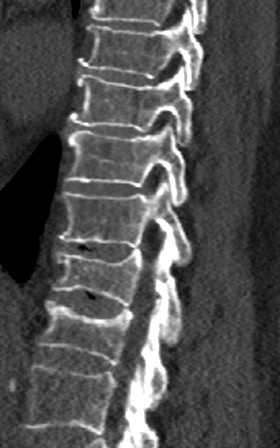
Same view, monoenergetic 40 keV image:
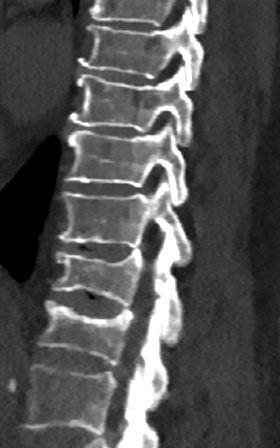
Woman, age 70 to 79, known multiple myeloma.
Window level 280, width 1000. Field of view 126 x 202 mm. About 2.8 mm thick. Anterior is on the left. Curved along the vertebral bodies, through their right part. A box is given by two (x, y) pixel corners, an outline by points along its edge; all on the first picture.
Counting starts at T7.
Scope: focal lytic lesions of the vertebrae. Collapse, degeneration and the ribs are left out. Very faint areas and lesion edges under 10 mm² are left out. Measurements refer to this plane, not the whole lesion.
First image: sagittal CT reformat of the spine, standard (polyenergetic) image; unenhanced low-dose dual-energy scan.
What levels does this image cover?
The image shows T7 to L3.
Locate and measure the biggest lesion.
Focal lytic lesion, 9 by 5 mm, at (144, 36)-(160, 49).
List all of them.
- Focal lytic lesion, 9 by 5 mm, at (144, 36)-(160, 49).
- Focal lytic lesion, 8 by 4 mm, at (132, 91)-(141, 107).
- Focal lytic lesion, 5 by 4 mm, at (101, 143)-(110, 153).